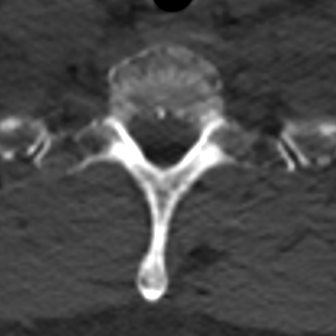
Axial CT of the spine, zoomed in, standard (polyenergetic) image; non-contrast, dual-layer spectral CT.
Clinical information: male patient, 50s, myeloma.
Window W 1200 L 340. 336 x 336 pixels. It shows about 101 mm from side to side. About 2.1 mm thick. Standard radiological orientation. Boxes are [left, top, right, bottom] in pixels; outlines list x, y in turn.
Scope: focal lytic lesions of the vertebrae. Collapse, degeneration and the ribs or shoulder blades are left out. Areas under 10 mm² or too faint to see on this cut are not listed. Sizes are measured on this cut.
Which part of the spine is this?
Region: cervical and thoracic spine.
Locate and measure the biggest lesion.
- Focal lytic lesion, 8 x 5 mm, at [132, 51, 153, 72].